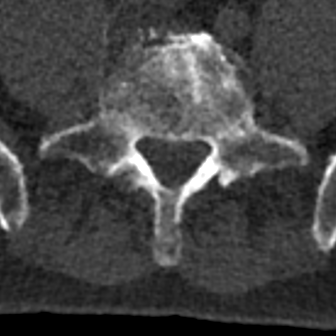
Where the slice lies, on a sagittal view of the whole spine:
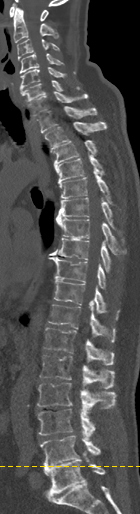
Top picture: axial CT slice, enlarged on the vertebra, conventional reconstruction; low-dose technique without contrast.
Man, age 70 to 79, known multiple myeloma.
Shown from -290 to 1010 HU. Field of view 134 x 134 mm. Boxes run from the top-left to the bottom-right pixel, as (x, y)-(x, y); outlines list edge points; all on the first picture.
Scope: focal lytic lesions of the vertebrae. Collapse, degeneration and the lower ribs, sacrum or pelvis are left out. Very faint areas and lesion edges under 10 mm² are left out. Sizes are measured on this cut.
The slice cuts parts of L4 and L5.
Findings:
| Finding | Size | Location |
|---|---|---|
| focal osteolytic lesion | 10 mm | outline (80, 134) (90, 134) (92, 139) (88, 142) (88, 149) (85, 152) (73, 150) (70, 147) (70, 137) |
| focal osteolytic lesion | 9 mm | (160, 112)-(181, 128) |